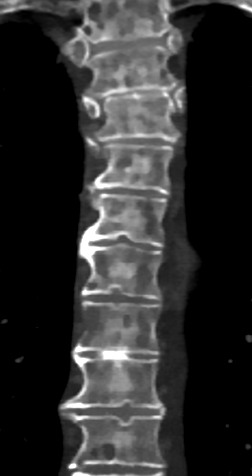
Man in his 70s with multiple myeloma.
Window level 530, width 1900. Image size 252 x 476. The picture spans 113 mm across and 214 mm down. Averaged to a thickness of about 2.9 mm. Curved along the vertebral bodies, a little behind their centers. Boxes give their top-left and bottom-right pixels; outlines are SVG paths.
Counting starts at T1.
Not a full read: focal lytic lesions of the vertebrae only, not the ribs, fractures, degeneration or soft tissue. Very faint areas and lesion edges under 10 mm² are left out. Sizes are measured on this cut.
Spine CT, coronal reformat, 40 keV virtual monoenergetic image; unenhanced low-dose dual-energy scan.
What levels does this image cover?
The image shows T1 to T9.
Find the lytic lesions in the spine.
- Focal lytic lesion, 12 x 6 mm, at x1=89 y1=3 x2=103 y2=28.
- Focal lytic lesion, partly visible, seen as 3 separate areas, x1=148 y1=0 x2=157 y2=15, x1=126 y1=0 x2=140 y2=7 and x1=110 y1=2 x2=116 y2=11.
- Focal lytic lesion, 5 x 3 mm, at x1=125 y1=75 x2=132 y2=85.
- Focal lytic lesion, 7 x 4 mm, at x1=117 y1=156 x2=131 y2=167.
- Focal lytic lesion, 11 x 5 mm, at x1=152 y1=161 x2=163 y2=184.
- Focal lytic lesion, 16 x 7 mm, at x1=143 y1=203 x2=159 y2=236.
- Focal lytic lesion, 13 x 6 mm, at x1=95 y1=251 x2=108 y2=278.
- Focal lytic lesion, 14 x 7 mm, at x1=136 y1=260 x2=151 y2=288.
- Focal lytic lesion, 18 x 10 mm, at x1=82 y1=307 x2=103 y2=344.
- Focal lytic lesion, 6 x 4 mm, at x1=123 y1=315 x2=131 y2=327.
- Focal lytic lesion, 17 x 6 mm, at x1=136 y1=312 x2=148 y2=348.
- Focal lytic lesion, 11 x 7 mm, at x1=90 y1=444 x2=114 y2=458.